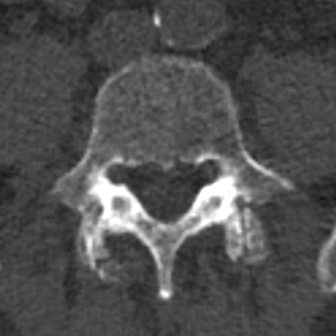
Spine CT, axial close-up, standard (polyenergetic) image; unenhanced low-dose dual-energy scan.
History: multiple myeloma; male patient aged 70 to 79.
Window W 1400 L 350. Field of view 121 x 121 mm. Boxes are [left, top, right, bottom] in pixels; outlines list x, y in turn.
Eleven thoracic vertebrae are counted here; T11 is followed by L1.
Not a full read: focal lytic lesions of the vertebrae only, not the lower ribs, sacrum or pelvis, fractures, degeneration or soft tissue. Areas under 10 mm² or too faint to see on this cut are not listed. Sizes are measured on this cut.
Lumbar spine.
Recorded lesions:
7 x 3 mm focal osteolytic lesion, at [164, 67, 182, 77]. Focal osteolytic lesion, 11 x 9 mm, at [175, 124, 203, 152]. 10 x 8 mm focal osteolytic lesion, at [213, 132, 238, 155].
In all, three focal osteolytic lesions on this image.